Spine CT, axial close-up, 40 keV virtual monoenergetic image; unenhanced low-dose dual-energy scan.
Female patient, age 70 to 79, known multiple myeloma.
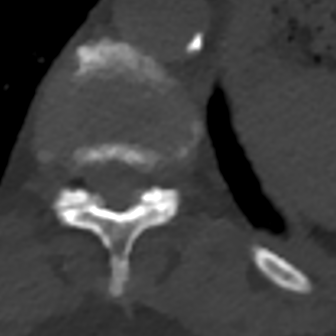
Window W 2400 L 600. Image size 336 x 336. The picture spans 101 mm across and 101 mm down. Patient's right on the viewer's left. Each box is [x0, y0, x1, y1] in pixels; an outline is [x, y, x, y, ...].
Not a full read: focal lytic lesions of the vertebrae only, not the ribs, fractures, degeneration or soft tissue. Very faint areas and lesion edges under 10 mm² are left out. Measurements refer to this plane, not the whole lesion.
Thoracic spine.
The slice cuts parts of T11 and T12.
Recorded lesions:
No focal lytic lesion is marked on this image.